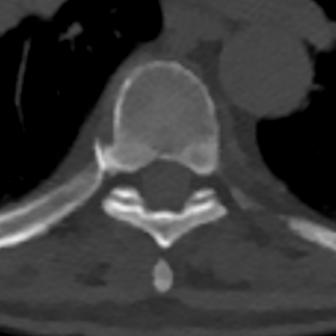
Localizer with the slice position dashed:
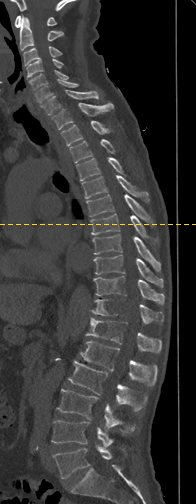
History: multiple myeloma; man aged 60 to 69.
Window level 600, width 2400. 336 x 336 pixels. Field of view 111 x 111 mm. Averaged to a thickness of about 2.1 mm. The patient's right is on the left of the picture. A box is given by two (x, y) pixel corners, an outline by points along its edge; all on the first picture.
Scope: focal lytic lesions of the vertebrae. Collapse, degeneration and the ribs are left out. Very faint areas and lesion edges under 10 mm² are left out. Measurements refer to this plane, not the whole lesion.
Top picture: spine CT, axial close-up, monoenergetic 40 keV image; low-dose, no contrast.
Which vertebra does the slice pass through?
The slice cuts parts of T6, T7 and T8.
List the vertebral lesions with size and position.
No lytic lesion is recorded on this cut.